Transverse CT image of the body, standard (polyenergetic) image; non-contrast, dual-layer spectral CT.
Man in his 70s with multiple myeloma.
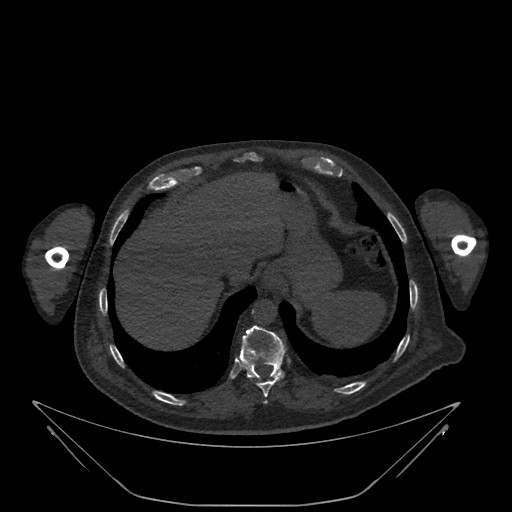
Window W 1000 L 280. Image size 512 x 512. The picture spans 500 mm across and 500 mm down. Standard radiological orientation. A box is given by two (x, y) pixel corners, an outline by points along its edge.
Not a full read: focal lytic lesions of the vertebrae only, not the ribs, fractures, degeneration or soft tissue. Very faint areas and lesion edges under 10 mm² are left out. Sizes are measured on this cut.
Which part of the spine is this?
Thoracic spine.
Vertebra: (240, 325)-(284, 377).
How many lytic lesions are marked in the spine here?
Two lytic lesions.
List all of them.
- Lytic lesion, 29 mm, outline (254, 330) (265, 332) (267, 335) (269, 335) (272, 339) (271, 342) (275, 344) (275, 346) (273, 348) (270, 348) (269, 346) (267, 350) (264, 350) (261, 347) (259, 350) (252, 348) (247, 338) (253, 334); attenuation near 40 HU.
- Lytic lesion, 12 mm, at (255, 357)-(266, 364); attenuation near 50 HU.